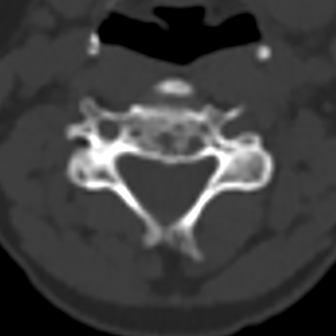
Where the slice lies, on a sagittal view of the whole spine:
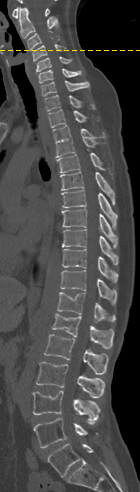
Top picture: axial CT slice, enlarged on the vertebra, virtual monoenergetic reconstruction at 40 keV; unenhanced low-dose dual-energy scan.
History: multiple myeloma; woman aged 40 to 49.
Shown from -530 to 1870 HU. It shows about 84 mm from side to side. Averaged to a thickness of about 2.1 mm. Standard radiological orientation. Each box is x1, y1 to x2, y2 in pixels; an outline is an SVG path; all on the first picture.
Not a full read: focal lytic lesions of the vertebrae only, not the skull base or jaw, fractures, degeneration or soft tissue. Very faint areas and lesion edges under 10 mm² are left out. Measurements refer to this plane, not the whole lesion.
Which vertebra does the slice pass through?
The slice passes through C4.
The vertebra's cross-section is at x1=64 y1=101 x2=272 y2=256.
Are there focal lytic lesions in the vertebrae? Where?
Lytic lesion, 6 mm, seen as 2 separate areas, of which the first was measured, x1=158 y1=132 x2=176 y2=153 and x1=185 y1=136 x2=202 y2=154.